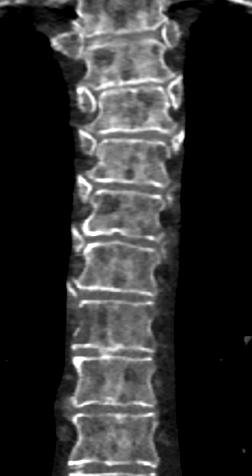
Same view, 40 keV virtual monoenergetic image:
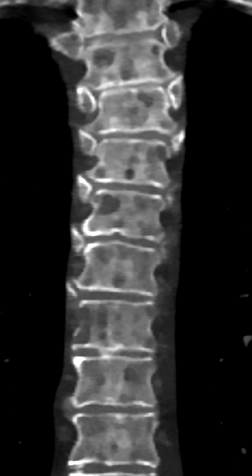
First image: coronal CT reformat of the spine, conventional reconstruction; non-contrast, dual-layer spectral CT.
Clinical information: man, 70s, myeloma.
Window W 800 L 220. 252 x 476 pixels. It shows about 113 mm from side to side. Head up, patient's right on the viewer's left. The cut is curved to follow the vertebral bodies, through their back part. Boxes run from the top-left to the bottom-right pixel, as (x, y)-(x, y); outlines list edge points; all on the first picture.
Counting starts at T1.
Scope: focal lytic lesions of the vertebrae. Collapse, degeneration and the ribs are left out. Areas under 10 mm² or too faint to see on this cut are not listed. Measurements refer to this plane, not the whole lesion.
Vertebrae in view: T1 to T10.
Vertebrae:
T1: (75, 0)-(165, 36); T2: (83, 39)-(173, 89); T3: (90, 86)-(176, 134); T4: (86, 138)-(169, 186); T5: (81, 189)-(165, 240); T6: (75, 241)-(158, 295); T7: (71, 300)-(155, 351); T8: (70, 355)-(154, 405); T9: (68, 413)-(158, 465); T10: (69, 473)-(154, 475)
Spine lesions on this image:
| Finding | Size | Location |
|---|---|---|
| osteolytic lesion | 10 mm | (94, 49)-(113, 64) |
| osteolytic lesion | 5 mm | (122, 69)-(132, 79) |
| osteolytic lesion | 8 mm | (138, 92)-(152, 106) |
| osteolytic lesion | 4 mm | (97, 169)-(104, 177) |
| osteolytic lesion | 5 mm | (125, 169)-(132, 178) |
| osteolytic lesion | 7 mm | (156, 146)-(165, 160) |
| osteolytic lesion | 12 mm | seen as 2 separate areas, of which the first was measured, outline (103, 195) (111, 195) (119, 199) (117, 210) (109, 214) (97, 214) (97, 210) (103, 202) (101, 199) and (113, 217)-(127, 226) |
| osteolytic lesion | 8 mm | (97, 248)-(108, 262) |
| osteolytic lesion | 18 mm | seen as 2 separate areas, of which the first was measured, outline (81, 307) (87, 307) (91, 314) (89, 341) (86, 343) (74, 343) (73, 340) (81, 328) (81, 322) (77, 314) (77, 311) and (97, 311)-(106, 338) |
| osteolytic lesion | 8 mm | (124, 366)-(139, 381) |